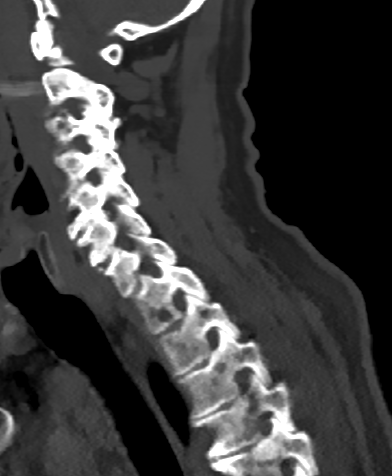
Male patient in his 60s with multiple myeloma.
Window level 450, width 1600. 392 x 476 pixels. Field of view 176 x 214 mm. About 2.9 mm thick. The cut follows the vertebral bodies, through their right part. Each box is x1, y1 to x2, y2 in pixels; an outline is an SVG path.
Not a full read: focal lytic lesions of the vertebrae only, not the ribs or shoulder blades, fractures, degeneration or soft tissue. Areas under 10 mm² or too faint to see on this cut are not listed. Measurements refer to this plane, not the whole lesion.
Sagittal CT reformat of the spine, 40 keV virtual monoenergetic image; low-dose, no contrast.
The image shows C1 to T5.
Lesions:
| Label | Size on this cut | Position |
|---|---|---|
| focal osteolytic lesion | 6 mm | x1=58 y1=118 x2=67 y2=127 |
| focal osteolytic lesion | 11 mm | x1=149 y1=307 x2=172 y2=321 |
| focal osteolytic lesion | 5 mm | x1=215 y1=363 x2=224 y2=372 |
| focal osteolytic lesion | 8 mm | x1=242 y1=425 x2=258 y2=439 |